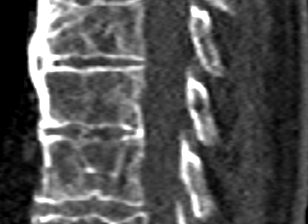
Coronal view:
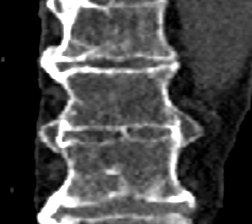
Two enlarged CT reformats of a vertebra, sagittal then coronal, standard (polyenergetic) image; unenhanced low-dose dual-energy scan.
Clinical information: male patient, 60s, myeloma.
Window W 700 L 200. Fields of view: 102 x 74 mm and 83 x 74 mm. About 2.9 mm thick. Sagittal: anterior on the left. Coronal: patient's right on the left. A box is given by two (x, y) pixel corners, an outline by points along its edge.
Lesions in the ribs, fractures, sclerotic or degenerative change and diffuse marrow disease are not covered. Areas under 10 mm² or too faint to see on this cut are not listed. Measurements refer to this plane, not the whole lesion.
Region: thoracic spine.
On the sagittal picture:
Focal lytic lesion, 8 x 6 mm, seen as 2 separate areas, of which the first was measured, (94, 33)-(113, 51) and (120, 9)-(131, 37).
Focal lytic lesion, 27 x 17 mm, outline (104, 71) (110, 72) (113, 77) (118, 72) (122, 74) (122, 80) (101, 95) (104, 104) (116, 107) (115, 119) (89, 123) (87, 115) (96, 99) (88, 92) (76, 97) (80, 99) (83, 110) (72, 112) (68, 117) (62, 116) (61, 111) (52, 105) (52, 94) (46, 82) (51, 74) (76, 73) (85, 82) (95, 73).
Focal lytic lesion, 14 x 8 mm, seen as 2 separate areas, of which the first was measured, (52, 142)-(78, 185) and (82, 144)-(115, 169).
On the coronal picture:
- Focal lytic lesion, 22 x 12 mm, seen as 3 separate areas, of which the first was measured, outline (115, 10) (121, 12) (128, 20) (133, 20) (135, 25) (131, 28) (123, 23) (101, 21) (99, 26) (105, 38) (96, 45) (71, 35) (71, 30) (80, 13) (98, 11) (108, 16), outline (149, 11) (155, 15) (155, 37) (150, 44) (134, 46) (145, 37) (145, 14) and (71, 46)-(84, 54).
- Focal lytic lesion, 31 x 17 mm, outline (78, 73) (87, 74) (89, 78) (98, 75) (101, 81) (115, 75) (131, 75) (141, 80) (142, 88) (146, 76) (155, 84) (158, 113) (154, 119) (142, 117) (139, 121) (136, 117) (133, 121) (130, 117) (121, 123) (116, 106) (114, 123) (106, 125) (103, 116) (112, 104) (109, 93) (106, 91) (101, 96) (93, 92) (87, 100) (81, 99) (74, 93) (70, 81).
- Focal lytic lesion, 17 x 13 mm, at (97, 140)-(143, 185).
- Focal lytic lesion, 5 x 5 mm, at (162, 182)-(176, 197).
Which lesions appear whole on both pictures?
The lesion at (46, 71)-(122, 123) (sagittal) is the one at (70, 73)-(158, 125) (coronal): 25 mm front to back, 29 mm side to side, 17 mm tall.